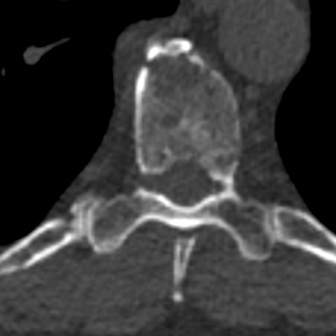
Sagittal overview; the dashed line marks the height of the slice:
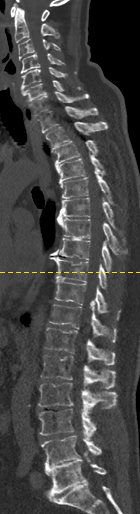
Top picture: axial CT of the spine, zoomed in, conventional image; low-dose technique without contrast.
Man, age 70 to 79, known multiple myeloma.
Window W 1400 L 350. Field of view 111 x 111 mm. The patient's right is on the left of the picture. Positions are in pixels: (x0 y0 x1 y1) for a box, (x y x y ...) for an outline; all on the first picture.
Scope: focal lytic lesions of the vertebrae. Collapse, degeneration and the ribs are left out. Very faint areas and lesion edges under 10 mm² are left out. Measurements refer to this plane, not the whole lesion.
Levels in the slice: T8 and T9.
Vertebra: (88 38 274 259).
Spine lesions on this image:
2.0 x 1.3 cm lytic lesion, at (148 56 206 96). 0.6 x 0.4 cm lytic lesion, at (162 115 178 126). 0.6 x 0.3 cm lytic lesion, at (216 157 232 167).
In all, three lytic lesions on this image. The largest measures 2.0 x 1.3 cm.